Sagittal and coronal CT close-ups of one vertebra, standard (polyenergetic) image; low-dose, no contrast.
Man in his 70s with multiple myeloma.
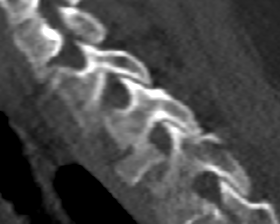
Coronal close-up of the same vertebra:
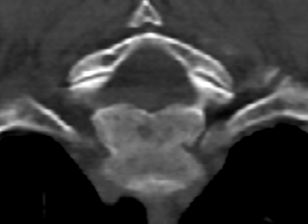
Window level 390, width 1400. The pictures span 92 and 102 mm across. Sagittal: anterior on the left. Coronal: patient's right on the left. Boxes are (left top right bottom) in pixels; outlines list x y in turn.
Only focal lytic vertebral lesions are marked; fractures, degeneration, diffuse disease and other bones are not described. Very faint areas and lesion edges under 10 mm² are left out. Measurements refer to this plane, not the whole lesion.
Region: cervical and thoracic spine.
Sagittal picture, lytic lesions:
[{"label": "focal lytic lesion", "size": "5 x 3 mm", "location": "(113 56 128 66)"}]
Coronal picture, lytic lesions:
[{"label": "focal lytic lesion", "size": "5 x 3 mm", "location": "(102 55 115 64)"},
{"label": "focal lytic lesion", "size": "5 x 3 mm", "location": "(137 126 151 136)"}]
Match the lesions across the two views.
Sagittal (113 56 128 66) matches coronal (102 55 115 64).